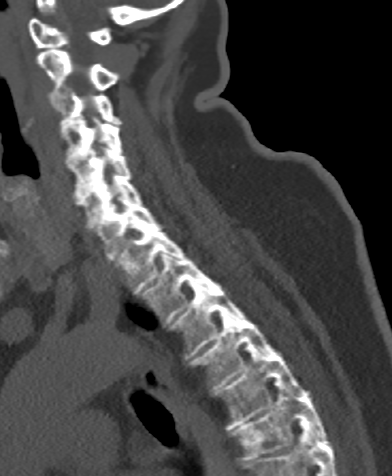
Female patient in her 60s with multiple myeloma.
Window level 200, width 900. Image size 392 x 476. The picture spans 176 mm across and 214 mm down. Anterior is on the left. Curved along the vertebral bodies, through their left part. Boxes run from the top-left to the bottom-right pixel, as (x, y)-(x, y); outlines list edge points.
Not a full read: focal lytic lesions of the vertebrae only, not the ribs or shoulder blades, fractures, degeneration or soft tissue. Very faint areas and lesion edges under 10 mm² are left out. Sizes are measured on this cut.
Spine CT, sagittal reformat, 80 keV virtual monoenergetic image; low-dose, no contrast.
The image shows C1 to T7.
Vertebrae:
C1: (30, 18)-(110, 48)
C2: (36, 50)-(118, 90)
C3: (51, 91)-(120, 125)
C4: (62, 118)-(120, 162)
C5: (68, 150)-(129, 198)
C6: (76, 174)-(141, 228)
C7: (96, 203)-(158, 259)
T1: (117, 226)-(184, 291)
T2: (143, 253)-(217, 322)
T3: (171, 283)-(244, 355)
T4: (192, 314)-(274, 387)
T5: (217, 350)-(306, 428)
T6: (235, 388)-(327, 458)
T7: (247, 426)-(336, 475)
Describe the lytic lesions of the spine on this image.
| Finding | Size | Location |
|---|---|---|
| focal osteolytic lesion | 0.6 x 0.4 cm | (69, 131)-(78, 142) |
| focal osteolytic lesion | 0.7 x 0.3 cm | (264, 437)-(279, 444) |